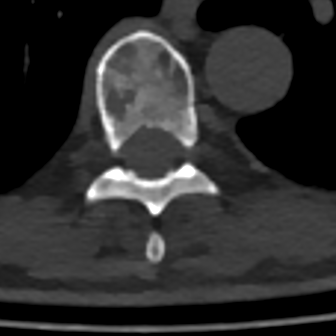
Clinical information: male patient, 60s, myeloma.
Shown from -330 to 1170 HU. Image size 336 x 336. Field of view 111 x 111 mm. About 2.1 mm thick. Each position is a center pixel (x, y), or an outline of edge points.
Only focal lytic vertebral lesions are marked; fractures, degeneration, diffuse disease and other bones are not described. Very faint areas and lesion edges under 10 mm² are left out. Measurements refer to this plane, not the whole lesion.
Axial CT of the spine, zoomed in, 40 keV virtual monoenergetic image; low-dose, no contrast.
Region: thoracic spine.
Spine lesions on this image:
| Label | Size on this cut | Position |
|---|---|---|
| lytic lesion | 13 mm | center (119, 102) |
| lytic lesion | 11 mm | outline (129, 43) (137, 51) (134, 55) (124, 56) (119, 61) (122, 66) (127, 67) (126, 69) (119, 71) (111, 67) (109, 63) (117, 50) |
| lytic lesion | 10 mm | seen as 2 separate areas, of which the first was measured, center (179, 80) and center (163, 59) |